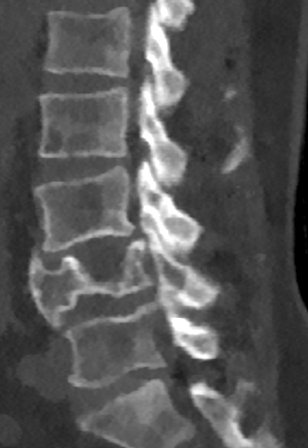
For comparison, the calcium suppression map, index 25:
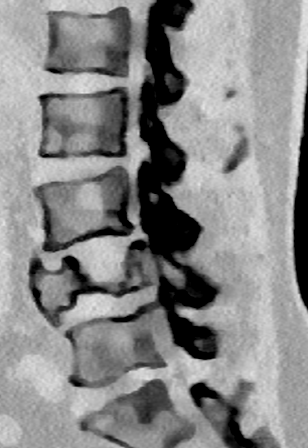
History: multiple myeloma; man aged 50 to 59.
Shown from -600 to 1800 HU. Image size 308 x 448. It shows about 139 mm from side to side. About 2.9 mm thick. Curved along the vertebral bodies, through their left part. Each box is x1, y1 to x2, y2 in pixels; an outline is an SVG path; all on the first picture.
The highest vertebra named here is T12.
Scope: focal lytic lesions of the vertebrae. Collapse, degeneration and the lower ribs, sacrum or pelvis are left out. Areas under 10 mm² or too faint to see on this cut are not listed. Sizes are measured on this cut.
Top picture: spine CT, sagittal reformat, 40 keV virtual monoenergetic image; low-dose, no contrast.
Levels shown: T12 to L5.
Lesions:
- 1.1 x 0.7 cm lytic lesion, at x1=46 y1=129 x2=61 y2=151.
- 1.2 x 0.8 cm lytic lesion, at x1=79 y1=184 x2=97 y2=208.
- 1.3 x 0.6 cm lytic lesion, at x1=164 y1=264 x2=184 y2=288.
- 0.8 x 0.5 cm lytic lesion, at x1=112 y1=333 x2=130 y2=344.